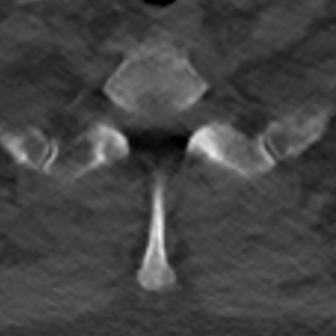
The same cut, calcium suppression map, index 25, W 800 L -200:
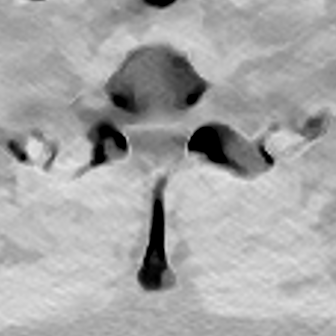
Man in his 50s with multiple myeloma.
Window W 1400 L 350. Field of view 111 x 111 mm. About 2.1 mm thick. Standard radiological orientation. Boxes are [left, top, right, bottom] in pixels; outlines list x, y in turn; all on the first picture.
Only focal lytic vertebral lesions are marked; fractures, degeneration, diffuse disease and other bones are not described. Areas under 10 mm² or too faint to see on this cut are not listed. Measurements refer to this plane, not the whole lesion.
Top picture: axial CT of the spine, zoomed in, conventional reconstruction; low-dose, no contrast.
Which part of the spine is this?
Region: cervical and thoracic spine.
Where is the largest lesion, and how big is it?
No focal lytic lesion is marked on this image.